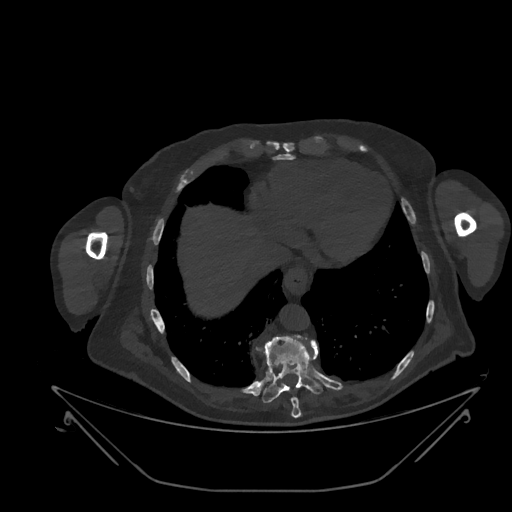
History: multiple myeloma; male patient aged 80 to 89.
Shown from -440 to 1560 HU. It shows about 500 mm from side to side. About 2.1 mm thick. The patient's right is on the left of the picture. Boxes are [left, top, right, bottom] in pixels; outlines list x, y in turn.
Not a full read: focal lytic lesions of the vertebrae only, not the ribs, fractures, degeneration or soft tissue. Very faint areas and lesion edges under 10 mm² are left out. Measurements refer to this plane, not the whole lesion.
Axial CT slice of the trunk, virtual monoenergetic reconstruction at 40 keV; non-contrast, dual-layer spectral CT.
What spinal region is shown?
The slice lies in the thoracic spine.
The vertebra's cross-section is at [262, 337, 322, 402].
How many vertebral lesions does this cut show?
Three focal osteolytic lesions.
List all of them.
Focal osteolytic lesion, 13 by 9 mm, seen as 3 separate areas, of which the first was measured, [273, 364, 282, 375], [269, 353, 276, 363] and [277, 340, 284, 345].
Focal osteolytic lesion, 6 by 3 mm, at [277, 380, 279, 385].
Focal osteolytic lesion, 8 by 4 mm, at [290, 364, 296, 368].